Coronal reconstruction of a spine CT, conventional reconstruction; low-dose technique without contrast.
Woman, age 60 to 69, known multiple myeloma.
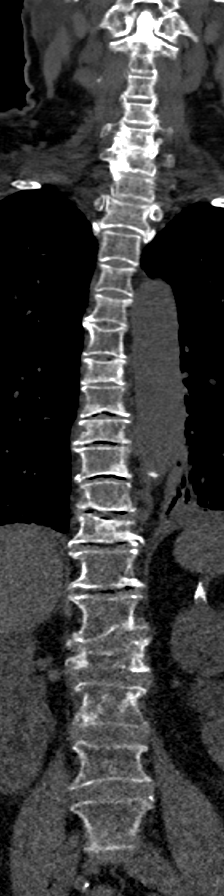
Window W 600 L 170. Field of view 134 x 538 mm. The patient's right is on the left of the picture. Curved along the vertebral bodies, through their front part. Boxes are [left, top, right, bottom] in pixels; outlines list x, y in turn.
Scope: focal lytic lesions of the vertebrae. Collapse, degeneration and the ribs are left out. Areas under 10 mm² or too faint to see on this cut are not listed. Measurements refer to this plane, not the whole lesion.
The image shows C1 to L5.
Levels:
C1: [102, 5, 191, 41]
C2: [109, 11, 177, 73]
C3: [122, 74, 156, 99]
C4: [121, 97, 158, 124]
C5: [100, 121, 171, 152]
C6: [100, 137, 174, 175]
C7: [111, 166, 153, 202]
T1: [99, 199, 149, 234]
T2: [98, 231, 140, 264]
T3: [95, 265, 134, 295]
T4: [85, 294, 131, 325]
T5: [84, 323, 124, 356]
T6: [81, 359, 124, 383]
T7: [81, 387, 128, 415]
T8: [74, 419, 128, 443]
T9: [74, 447, 129, 480]
T10: [77, 480, 134, 511]
T11: [68, 514, 143, 545]
T12: [70, 549, 142, 587]
L1: [68, 595, 146, 642]
L2: [66, 639, 148, 671]
L3: [75, 683, 145, 726]
L4: [71, 742, 150, 787]
L5: [71, 799, 149, 849]
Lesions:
6 x 3 mm focal osteolytic lesion, at [137, 58, 142, 66]. 7 x 5 mm focal osteolytic lesion, at [139, 44, 147, 53]. Focal osteolytic lesion, 10 x 7 mm, at [133, 79, 147, 93]. 10 x 6 mm focal osteolytic lesion, at [128, 158, 143, 167]. 13 x 8 mm focal osteolytic lesion, seen as 2 separate areas, of which the first was measured, [103, 237, 117, 255] and [126, 238, 135, 258]. 9 x 8 mm focal osteolytic lesion, at [114, 274, 126, 289]. Focal osteolytic lesion, 10 x 6 mm, at [97, 304, 107, 317]. Focal osteolytic lesion, 14 x 7 mm, at [100, 333, 118, 350]. 8 x 6 mm focal osteolytic lesion, at [111, 422, 121, 433]. 12 x 10 mm focal osteolytic lesion, at [86, 618, 103, 636]. Focal osteolytic lesion, 10 x 7 mm, at [84, 686, 98, 699].
In all, eleven focal osteolytic lesions on this image.